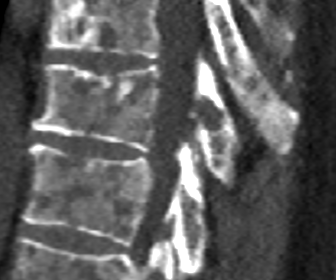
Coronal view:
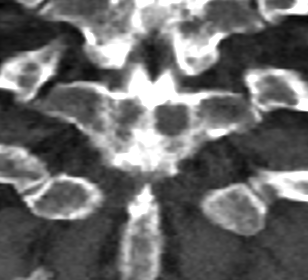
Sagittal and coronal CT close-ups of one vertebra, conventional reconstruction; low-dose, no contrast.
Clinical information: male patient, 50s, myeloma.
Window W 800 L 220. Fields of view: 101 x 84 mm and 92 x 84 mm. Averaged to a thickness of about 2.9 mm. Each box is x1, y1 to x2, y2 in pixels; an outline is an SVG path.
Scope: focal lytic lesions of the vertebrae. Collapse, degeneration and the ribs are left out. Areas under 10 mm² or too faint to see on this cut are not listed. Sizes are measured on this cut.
Region: thoracic spine.
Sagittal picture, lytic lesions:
8 x 6 mm lytic lesion, at x1=98 y1=22 x2=116 y2=47.
Partly shown lytic lesion, at x1=119 y1=0 x2=135 y2=11.
10 x 5 mm lytic lesion, in 2 parts (size of the first), outline M146 75L154 81L133 104H130V93L137 77Z and x1=73 y1=80 x2=95 y2=93.
9 x 6 mm lytic lesion, at x1=198 y1=101 x2=220 y2=129.
12 x 7 mm lytic lesion, in 3 parts (size of the first), outline M75 184L87 187L91 192L70 204L69 217H59L58 210L64 201L62 193Z, x1=55 y1=157 x2=70 y2=169 and x1=39 y1=196 x2=51 y2=207.
11 x 6 mm lytic lesion, in 2 parts (size of the first), outline M114 185L119 186L117 197L132 204L131 215L115 214L113 203L104 196V193L111 190Z and x1=114 y1=224 x2=129 y2=235.
Partly shown lytic lesion, at x1=79 y1=265 x2=98 y2=279.
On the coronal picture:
- 10 x 8 mm lytic lesion, at x1=158 y1=105 x2=186 y2=134.
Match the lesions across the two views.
Sagittal x1=198 y1=101 x2=220 y2=129 matches coronal x1=158 y1=105 x2=186 y2=134; AP 7 mm, transverse 8 mm, craniocaudal 9 mm.